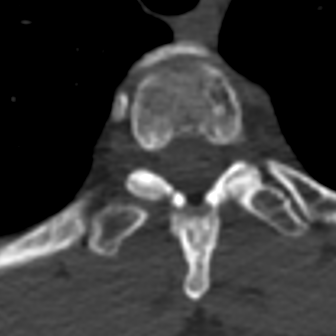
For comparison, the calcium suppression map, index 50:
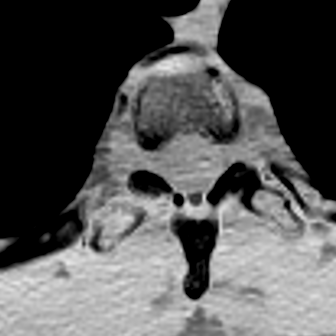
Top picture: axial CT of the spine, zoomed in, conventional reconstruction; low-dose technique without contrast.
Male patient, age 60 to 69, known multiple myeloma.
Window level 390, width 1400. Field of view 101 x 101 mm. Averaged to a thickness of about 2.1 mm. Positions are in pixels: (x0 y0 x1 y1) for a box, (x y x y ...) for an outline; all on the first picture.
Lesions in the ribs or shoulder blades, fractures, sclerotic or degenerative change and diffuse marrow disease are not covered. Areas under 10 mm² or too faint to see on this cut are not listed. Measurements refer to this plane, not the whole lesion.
Thoracic spine.
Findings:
- Focal lytic lesion, 9 x 4 mm, at (212 87 231 114).